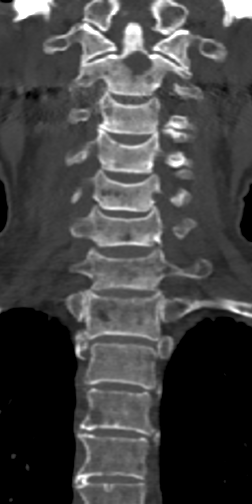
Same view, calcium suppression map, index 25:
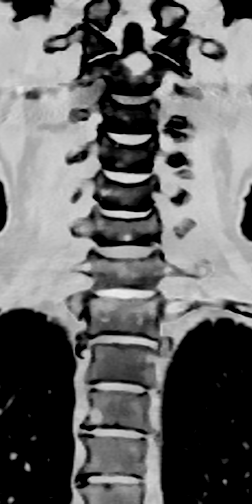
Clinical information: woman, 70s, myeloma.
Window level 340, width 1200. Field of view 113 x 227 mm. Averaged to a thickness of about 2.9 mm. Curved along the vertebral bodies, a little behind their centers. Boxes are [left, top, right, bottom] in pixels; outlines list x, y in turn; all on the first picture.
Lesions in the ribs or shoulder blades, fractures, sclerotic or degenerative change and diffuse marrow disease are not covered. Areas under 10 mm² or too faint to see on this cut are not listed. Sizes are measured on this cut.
Top picture: spine CT, coronal reformat, standard (polyenergetic) image; non-contrast, dual-layer spectral CT.
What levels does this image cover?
The image shows C1 to T5.
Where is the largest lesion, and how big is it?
Lytic lesion, 14 by 9 mm, at [119, 54, 150, 74]; mean about 60 HU.
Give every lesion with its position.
Lytic lesion, 14 by 9 mm, at [119, 54, 150, 74]; mean about 60 HU.
Lytic lesion, 11 by 9 mm, at [93, 301, 116, 321]; mean about 80 HU.
Lytic lesion, 7 by 6 mm, at [91, 408, 103, 423].
Lytic lesion, 5 by 3 mm, at [91, 459, 100, 466].